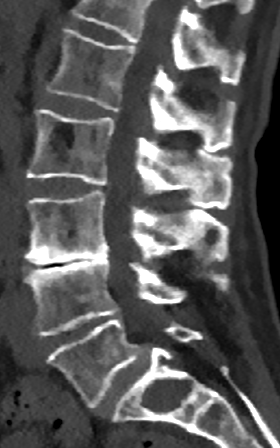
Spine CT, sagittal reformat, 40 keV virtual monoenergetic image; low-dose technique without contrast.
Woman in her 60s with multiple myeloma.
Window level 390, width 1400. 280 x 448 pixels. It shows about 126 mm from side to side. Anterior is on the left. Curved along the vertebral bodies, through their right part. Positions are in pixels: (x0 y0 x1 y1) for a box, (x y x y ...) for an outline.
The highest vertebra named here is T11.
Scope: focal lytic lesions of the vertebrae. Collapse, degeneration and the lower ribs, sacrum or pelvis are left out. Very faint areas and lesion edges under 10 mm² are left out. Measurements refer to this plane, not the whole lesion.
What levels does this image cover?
The image shows T11 to L5.
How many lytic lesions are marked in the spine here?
Seven osteolytic lesions.
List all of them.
9 x 7 mm osteolytic lesion, at (80 69 98 84).
19 x 11 mm osteolytic lesion, at (50 122 74 162).
5 x 2 mm osteolytic lesion, at (90 129 95 139).
13 x 6 mm osteolytic lesion, at (59 203 76 229).
7 x 5 mm osteolytic lesion, at (205 230 217 244).
7 x 5 mm osteolytic lesion, at (74 303 86 314).
6 x 3 mm osteolytic lesion, at (65 350 78 357).